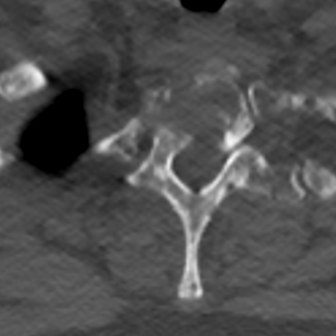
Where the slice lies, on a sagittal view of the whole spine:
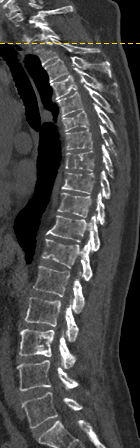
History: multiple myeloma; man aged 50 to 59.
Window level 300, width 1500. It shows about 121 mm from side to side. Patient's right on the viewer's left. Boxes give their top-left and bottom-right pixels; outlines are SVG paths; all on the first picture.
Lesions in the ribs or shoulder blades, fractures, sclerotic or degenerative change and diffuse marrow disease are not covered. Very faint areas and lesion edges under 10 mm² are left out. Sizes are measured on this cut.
Top picture: axial CT slice, enlarged on the vertebra, conventional reconstruction; low-dose, no contrast.
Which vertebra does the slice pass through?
The slice cuts parts of T1 and T2.
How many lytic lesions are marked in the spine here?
One osteolytic lesion.
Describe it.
61 x 44 mm osteolytic lesion, outline M163 29L206 40L239 60L209 58L193 77L195 90L219 80L239 89V112L231 117L218 111L226 127L213 142L178 135L168 123H157L149 153L129 172L127 149H137L142 121L132 117L122 128L90 141L89 103L99 99L119 110L135 105L140 92L132 54Z.